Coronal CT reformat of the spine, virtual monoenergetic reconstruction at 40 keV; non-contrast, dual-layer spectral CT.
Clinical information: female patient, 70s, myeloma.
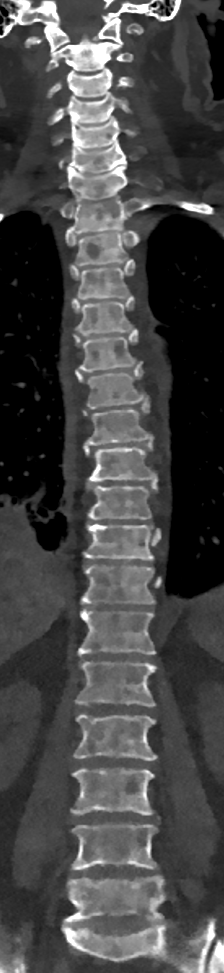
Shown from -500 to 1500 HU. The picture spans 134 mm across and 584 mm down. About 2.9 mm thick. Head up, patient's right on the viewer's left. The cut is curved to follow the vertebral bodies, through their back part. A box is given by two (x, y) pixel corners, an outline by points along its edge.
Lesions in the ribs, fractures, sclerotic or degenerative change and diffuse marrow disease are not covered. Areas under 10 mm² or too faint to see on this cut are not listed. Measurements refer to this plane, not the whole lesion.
The image shows C1 to L5.
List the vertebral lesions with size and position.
[{"label": "focal osteolytic lesion", "size": "10 by 7 mm", "location": "(87, 243)-(99, 258)"},
{"label": "focal osteolytic lesion", "size": "11 by 6 mm", "location": "(86, 273)-(103, 283)"},
{"label": "focal osteolytic lesion", "size": "5 by 4 mm", "location": "(91, 317)-(97, 323)"},
{"label": "focal osteolytic lesion", "size": "5 by 4 mm", "location": "(92, 351)-(98, 357)"},
{"label": "focal osteolytic lesion", "size": "8 by 6 mm", "location": "(114, 345)-(123, 357)"},
{"label": "focal osteolytic lesion", "size": "12 by 10 mm", "location": "(103, 453)-(119, 470)"},
{"label": "focal osteolytic lesion", "size": "4 by 3 mm", "location": "(95, 510)-(99, 515)"},
{"label": "focal osteolytic lesion", "size": "10 by 6 mm", "location": "(95, 577)-(110, 587)"},
{"label": "focal osteolytic lesion", "size": "11 by 5 mm", "location": "(87, 737)-(95, 754)"},
{"label": "focal osteolytic lesion", "size": "9 by 8 mm", "location": "(124, 781)-(138, 794)"},
{"label": "focal osteolytic lesion", "size": "9 by 8 mm", "location": "(141, 882)-(155, 896)"}]